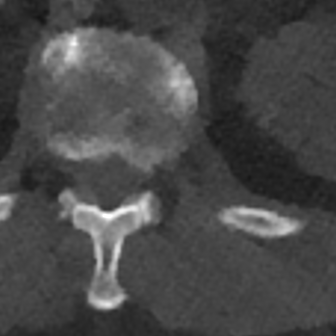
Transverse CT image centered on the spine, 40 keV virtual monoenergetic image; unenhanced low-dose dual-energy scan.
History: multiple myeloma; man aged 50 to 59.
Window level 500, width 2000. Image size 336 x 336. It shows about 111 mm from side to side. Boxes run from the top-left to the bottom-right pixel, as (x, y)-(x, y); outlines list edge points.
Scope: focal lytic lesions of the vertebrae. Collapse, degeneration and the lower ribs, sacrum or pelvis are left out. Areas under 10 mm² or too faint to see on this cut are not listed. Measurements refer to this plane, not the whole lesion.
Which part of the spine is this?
Region: thoracic and lumbar spine.
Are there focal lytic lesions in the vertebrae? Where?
No lytic lesion is recorded on this cut.